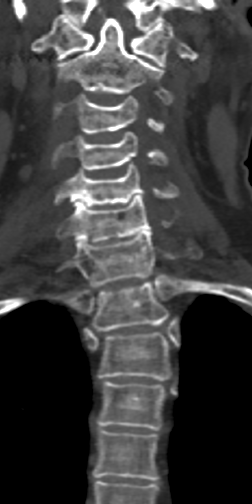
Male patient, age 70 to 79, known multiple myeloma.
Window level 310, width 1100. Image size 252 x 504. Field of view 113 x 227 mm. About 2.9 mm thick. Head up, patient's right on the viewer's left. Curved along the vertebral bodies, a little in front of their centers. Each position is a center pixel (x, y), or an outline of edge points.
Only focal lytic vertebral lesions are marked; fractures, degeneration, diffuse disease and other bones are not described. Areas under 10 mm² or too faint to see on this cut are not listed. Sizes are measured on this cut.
Coronal CT reformat of the spine, standard (polyenergetic) image; low-dose technique without contrast.
The image shows C1 to T5.
Findings:
[{"label": "focal osteolytic lesion", "size": "5 mm", "location": "center (121, 215)"},
{"label": "focal osteolytic lesion", "size": "8 mm", "location": "center (87, 266)"},
{"label": "focal osteolytic lesion", "size": "6 mm", "location": "center (145, 308)"}]